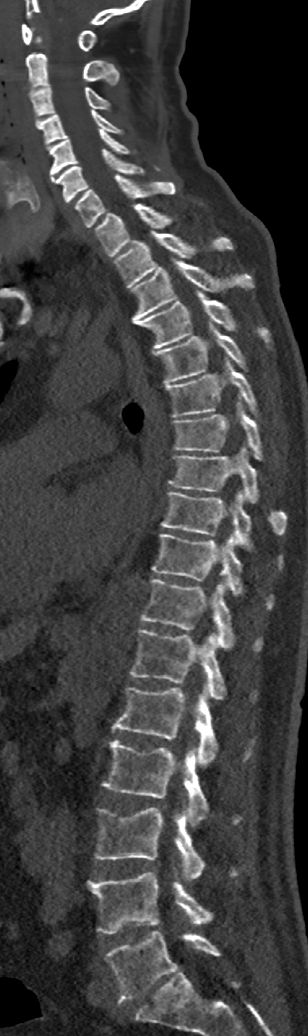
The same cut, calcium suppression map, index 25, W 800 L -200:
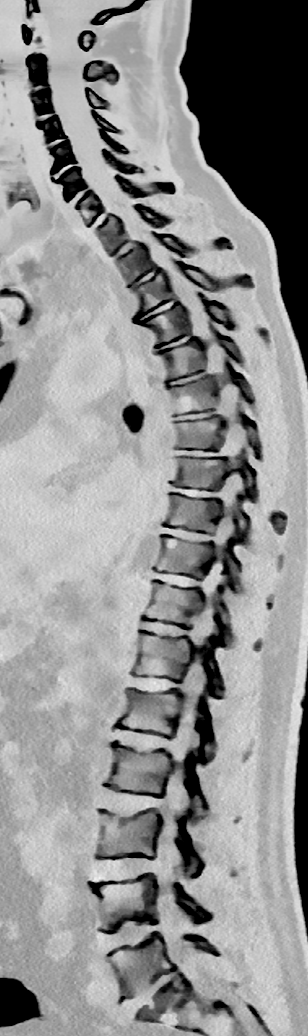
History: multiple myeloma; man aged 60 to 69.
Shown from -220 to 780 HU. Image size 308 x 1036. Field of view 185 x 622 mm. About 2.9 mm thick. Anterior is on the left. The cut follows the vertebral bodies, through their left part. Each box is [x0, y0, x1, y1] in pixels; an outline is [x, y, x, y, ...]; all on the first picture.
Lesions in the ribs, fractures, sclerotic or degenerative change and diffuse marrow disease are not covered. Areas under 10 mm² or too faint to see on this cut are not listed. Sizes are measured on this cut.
First image: spine CT, sagittal reformat, conventional image; low-dose, no contrast.
The image shows C1 to L5.
Findings:
| Label | Size on this cut | Position |
|---|---|---|
| lytic lesion | 8 mm | [81, 210, 94, 217] |
| lytic lesion | 7 mm | [120, 262, 129, 272] |
| lytic lesion | 10 mm | [145, 294, 158, 305] |
| lytic lesion | 5 mm | [156, 276, 160, 283] |
| lytic lesion | 11 mm | [157, 316, 171, 329] |
| lytic lesion | 12 mm | [174, 357, 188, 373] |
| lytic lesion | 9 mm | [185, 348, 197, 356] |
| lytic lesion | 12 mm | [177, 394, 196, 412] |
| lytic lesion | 9 mm | [203, 461, 217, 467] |
| lytic lesion | 13 mm | [171, 507, 187, 523] |
| lytic lesion | 8 mm | [157, 560, 166, 569] |
| lytic lesion | 7 mm | [167, 539, 176, 547] |
| lytic lesion | 13 mm | seen as 2 separate areas, of which the first was measured, [145, 658, 165, 674] and [143, 646, 150, 651] |
| lytic lesion | 12 mm | [105, 820, 117, 837] |
| lytic lesion | 25 mm | [104, 883, 141, 902] |
| lytic lesion | 6 mm | [161, 959, 169, 968] |